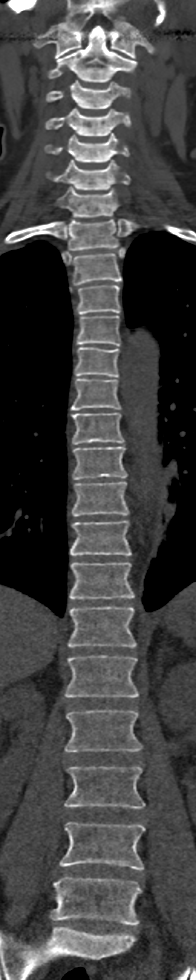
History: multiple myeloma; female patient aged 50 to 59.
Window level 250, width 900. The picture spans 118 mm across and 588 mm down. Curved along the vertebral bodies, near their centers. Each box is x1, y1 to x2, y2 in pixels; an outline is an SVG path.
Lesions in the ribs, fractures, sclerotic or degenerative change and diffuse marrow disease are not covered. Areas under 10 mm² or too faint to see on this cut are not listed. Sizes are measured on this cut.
Spine CT, coronal reformat, conventional reconstruction; low-dose, no contrast.
The image shows C1 to L5.
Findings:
Focal osteolytic lesion, 6 by 3 mm, at x1=83 y1=58 x2=92 y2=62. 11 by 2 mm focal osteolytic lesion, at x1=86 y1=64 x2=103 y2=67. 6 by 3 mm focal osteolytic lesion, at x1=71 y1=204 x2=81 y2=208. 4 by 3 mm focal osteolytic lesion, at x1=75 y1=274 x2=80 y2=279. 7 by 5 mm focal osteolytic lesion, at x1=95 y1=895 x2=102 y2=905.
Total: five focal osteolytic lesions. The largest measures 11 by 2 mm.